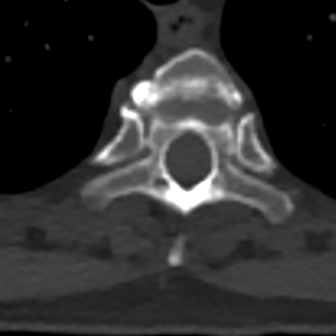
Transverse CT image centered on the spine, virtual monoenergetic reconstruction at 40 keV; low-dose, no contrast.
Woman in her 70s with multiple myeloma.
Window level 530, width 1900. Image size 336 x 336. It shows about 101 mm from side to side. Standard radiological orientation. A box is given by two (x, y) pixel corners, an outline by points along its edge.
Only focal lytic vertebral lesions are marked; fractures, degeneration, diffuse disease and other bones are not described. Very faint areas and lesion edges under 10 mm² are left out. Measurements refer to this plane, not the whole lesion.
Region: thoracic spine.
The slice cuts parts of T3 and T4.
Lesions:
No lytic lesion is recorded on this cut.